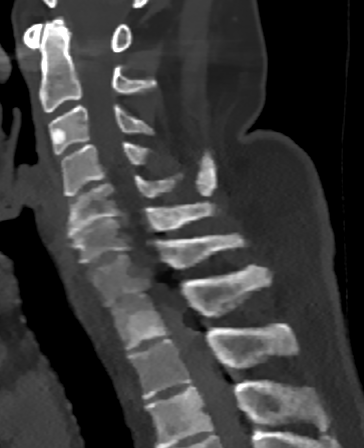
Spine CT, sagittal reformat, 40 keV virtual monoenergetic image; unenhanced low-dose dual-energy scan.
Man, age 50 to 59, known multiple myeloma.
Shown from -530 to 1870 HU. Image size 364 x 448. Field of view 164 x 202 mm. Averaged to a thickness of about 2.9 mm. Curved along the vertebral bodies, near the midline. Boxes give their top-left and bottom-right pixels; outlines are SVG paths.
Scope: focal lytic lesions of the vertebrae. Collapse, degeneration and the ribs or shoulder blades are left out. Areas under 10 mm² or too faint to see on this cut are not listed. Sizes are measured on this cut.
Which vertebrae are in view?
Levels shown: C1 to T4.
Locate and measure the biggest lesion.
8 x 4 mm focal lytic lesion, at x1=88 y1=201 x2=104 y2=211.
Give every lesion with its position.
8 x 4 mm focal lytic lesion, at x1=88 y1=201 x2=104 y2=211.
6 x 4 mm focal lytic lesion, at x1=166 y1=424 x2=175 y2=435.